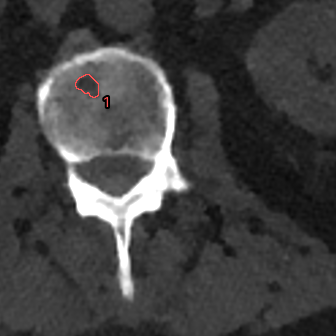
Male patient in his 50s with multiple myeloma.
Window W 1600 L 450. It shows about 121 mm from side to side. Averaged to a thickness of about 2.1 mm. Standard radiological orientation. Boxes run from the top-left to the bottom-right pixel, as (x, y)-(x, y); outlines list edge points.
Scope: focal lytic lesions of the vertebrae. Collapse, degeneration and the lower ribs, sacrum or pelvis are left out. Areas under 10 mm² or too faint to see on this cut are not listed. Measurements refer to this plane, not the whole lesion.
Spine CT, axial close-up, virtual monoenergetic reconstruction at 40 keV; non-contrast, dual-layer spectral CT.
Region: lumbar spine.
The vertebra's cross-section is at (38, 48)-(188, 294).
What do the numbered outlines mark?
1. 9 mm focal osteolytic lesion, at (76, 75)-(97, 96).